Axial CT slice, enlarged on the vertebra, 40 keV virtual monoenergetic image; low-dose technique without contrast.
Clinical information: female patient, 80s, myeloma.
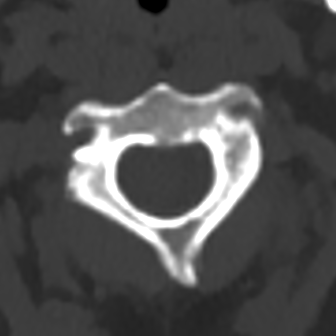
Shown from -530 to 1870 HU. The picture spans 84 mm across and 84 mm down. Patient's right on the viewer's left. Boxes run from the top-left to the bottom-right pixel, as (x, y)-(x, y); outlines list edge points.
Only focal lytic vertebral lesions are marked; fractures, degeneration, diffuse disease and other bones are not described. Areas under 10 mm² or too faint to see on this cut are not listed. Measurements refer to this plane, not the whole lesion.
Level: C2.
Vertebra: (63, 83)-(261, 286).
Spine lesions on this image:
No lytic lesion was outlined on this cut.